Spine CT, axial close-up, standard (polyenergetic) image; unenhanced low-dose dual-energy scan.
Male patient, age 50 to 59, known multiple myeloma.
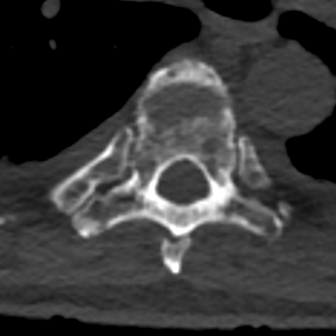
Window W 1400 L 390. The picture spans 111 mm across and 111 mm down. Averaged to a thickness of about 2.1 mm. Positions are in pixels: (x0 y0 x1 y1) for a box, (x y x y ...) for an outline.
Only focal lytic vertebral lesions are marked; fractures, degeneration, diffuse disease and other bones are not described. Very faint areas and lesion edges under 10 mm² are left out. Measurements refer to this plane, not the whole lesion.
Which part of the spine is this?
The slice lies in the thoracic spine.
Vertebra: (72 109 281 239).
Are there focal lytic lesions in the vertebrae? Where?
7 mm osteolytic lesion, at (135 155 154 171).
6 mm osteolytic lesion, at (202 138 220 154).
5 mm osteolytic lesion, at (205 158 215 174).